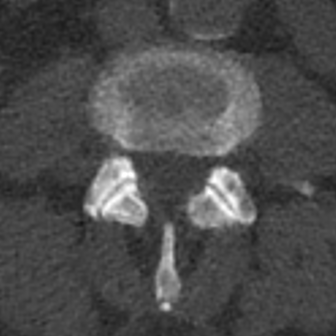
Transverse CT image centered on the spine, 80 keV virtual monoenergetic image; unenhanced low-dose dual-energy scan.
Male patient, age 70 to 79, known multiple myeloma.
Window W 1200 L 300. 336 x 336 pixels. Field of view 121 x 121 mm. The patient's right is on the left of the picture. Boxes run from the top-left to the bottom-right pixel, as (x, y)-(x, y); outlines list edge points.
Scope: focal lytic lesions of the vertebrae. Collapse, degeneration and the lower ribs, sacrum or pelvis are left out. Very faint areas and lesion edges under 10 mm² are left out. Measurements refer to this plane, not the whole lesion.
Lumbar spine.
The vertebra's cross-section is at (83, 48)-(312, 223).
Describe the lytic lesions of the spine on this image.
No focal lytic lesion is marked on this image.